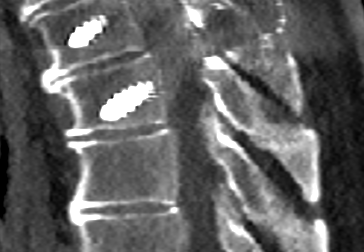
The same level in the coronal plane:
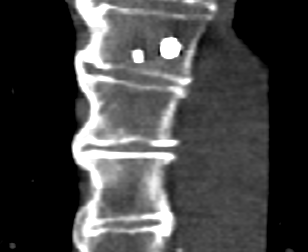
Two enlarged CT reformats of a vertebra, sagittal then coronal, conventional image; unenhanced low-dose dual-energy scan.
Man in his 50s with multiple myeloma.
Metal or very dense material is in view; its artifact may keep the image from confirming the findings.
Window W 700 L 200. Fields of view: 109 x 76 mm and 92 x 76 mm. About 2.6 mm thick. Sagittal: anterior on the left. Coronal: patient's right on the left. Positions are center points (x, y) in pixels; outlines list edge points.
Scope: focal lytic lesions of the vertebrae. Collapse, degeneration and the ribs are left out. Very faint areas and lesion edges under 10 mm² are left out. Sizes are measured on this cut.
Region: thoracic spine.
Centered on T6. Also in view: T5, T7 and T8.
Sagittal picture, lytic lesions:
No focal lytic lesion is marked on this image.
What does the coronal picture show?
11 x 10 mm osteolytic lesion, at center (118, 197); attenuation near 70 HU. Osteolytic lesion, partly visible, at center (120, 241); attenuation near 70 HU.